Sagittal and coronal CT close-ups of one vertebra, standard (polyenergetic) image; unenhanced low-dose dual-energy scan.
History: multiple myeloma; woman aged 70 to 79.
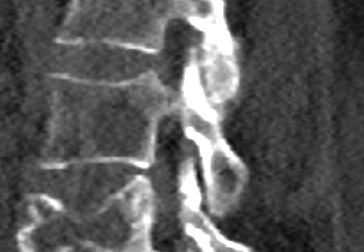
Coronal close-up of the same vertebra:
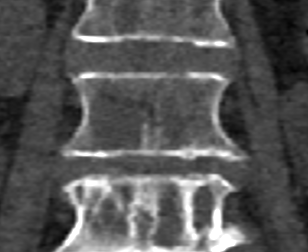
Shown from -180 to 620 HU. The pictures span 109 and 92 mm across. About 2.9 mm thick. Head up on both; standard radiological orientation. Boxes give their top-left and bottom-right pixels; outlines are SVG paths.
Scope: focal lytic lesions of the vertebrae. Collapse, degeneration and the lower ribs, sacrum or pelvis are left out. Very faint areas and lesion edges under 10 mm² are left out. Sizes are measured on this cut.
The pictures show the lumbar spine.
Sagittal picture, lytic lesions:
- 10 mm focal osteolytic lesion, outline M143 2L141 9L147 14V23L137 34L127 32L126 28L130 23L140 21L135 7Z.
- 18 mm focal osteolytic lesion, at x1=93 y1=98 x2=147 y2=156.
- 7 mm focal osteolytic lesion, at x1=220 y1=167 x2=235 y2=189.
- Partly shown focal osteolytic lesion, at x1=34 y1=207 x2=128 y2=251.
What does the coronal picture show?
Partly shown focal osteolytic lesion, at x1=115 y1=0 x2=143 y2=31.
23 mm focal osteolytic lesion, outline M100 90L128 96L135 107L146 93V107L153 106L156 110L153 117L156 125L153 128L147 123L140 125V141L136 148L130 145L116 149L95 148L88 118L92 101Z.
17 mm focal osteolytic lesion, in 3 parts (size of the first), x1=154 y1=192 x2=182 y2=245, x1=196 y1=186 x2=211 y2=225 and x1=99 y1=205 x2=126 y2=233.
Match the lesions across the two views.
Sagittal x1=93 y1=98 x2=147 y2=156 matches coronal x1=88 y1=90 x2=156 y2=149; AP 16 mm, transverse 20 mm, craniocaudal 18 mm.